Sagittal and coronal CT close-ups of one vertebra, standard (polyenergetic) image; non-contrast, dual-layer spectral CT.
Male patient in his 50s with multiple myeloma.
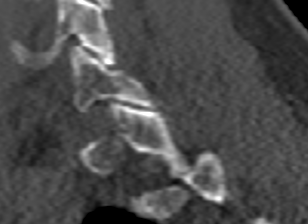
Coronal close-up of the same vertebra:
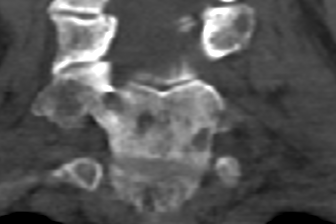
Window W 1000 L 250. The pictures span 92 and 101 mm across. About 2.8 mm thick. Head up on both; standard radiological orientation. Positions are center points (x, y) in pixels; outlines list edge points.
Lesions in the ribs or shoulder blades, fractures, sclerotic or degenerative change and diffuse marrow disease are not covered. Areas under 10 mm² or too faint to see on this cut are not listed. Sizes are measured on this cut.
The pictures show the cervical and thoracic spine.
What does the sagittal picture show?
Lytic lesion, 13 x 10 mm, at center (99, 82).
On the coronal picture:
Lytic lesion, 6 x 4 mm, at center (241, 23).
Lytic lesion, 11 x 8 mm, at center (66, 98).
Lytic lesion, 7 x 4 mm, at center (113, 100).
Lytic lesion, 5 x 3 mm, at center (148, 196).
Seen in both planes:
The lesion at center (99, 82) (sagittal) is the one at center (66, 98) (coronal): 12 mm front to back, 8 mm side to side, 10 mm tall.